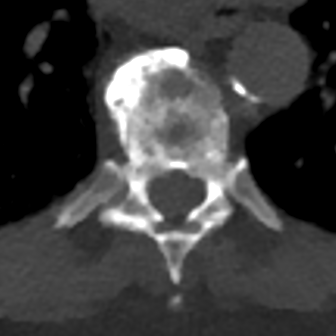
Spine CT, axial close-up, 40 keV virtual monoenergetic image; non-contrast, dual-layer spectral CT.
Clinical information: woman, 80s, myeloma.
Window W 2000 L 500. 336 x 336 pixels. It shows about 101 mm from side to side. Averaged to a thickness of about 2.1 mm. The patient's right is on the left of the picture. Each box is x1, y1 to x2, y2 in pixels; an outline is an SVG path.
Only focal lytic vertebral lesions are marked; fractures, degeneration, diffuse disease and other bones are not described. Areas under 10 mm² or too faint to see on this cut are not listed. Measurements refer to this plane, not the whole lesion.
Thoracic spine.
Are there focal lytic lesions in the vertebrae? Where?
Osteolytic lesion, 10 x 8 mm, at x1=161 y1=72 x2=193 y2=99.
In all, one osteolytic lesion on this image.